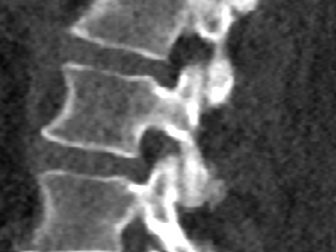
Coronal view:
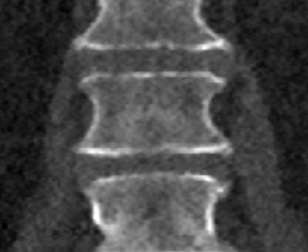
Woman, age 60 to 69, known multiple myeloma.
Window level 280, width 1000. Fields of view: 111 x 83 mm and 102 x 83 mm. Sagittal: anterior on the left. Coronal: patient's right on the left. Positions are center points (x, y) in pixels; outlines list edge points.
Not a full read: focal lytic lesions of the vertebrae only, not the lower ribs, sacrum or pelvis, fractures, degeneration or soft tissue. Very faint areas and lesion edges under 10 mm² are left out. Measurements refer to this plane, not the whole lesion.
Sagittal and coronal CT close-ups of one vertebra, conventional reconstruction; unenhanced low-dose dual-energy scan.
Lumbar spine.
The pictures are centered on L2. Also in view: L1 and L3.
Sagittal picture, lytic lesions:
[{"label": "osteolytic lesion", "size": "9 x 5 mm", "location": "center (113, 108)"}]
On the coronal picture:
[{"label": "osteolytic lesion", "size": "9 x 5 mm", "location": "center (191, 95)"}]